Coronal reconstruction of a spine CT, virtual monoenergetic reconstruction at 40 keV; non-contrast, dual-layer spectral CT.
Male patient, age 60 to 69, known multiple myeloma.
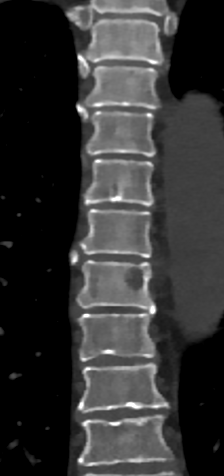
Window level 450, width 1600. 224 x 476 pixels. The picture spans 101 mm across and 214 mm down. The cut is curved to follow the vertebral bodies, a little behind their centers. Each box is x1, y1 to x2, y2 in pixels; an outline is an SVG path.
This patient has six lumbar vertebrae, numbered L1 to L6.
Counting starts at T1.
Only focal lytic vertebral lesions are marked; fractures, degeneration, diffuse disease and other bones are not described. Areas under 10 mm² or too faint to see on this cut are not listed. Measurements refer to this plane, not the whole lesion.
Vertebrae in view: T1 to T10.
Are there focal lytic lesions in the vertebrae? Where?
4 x 4 mm focal osteolytic lesion, at x1=100 y1=188 x2=108 y2=196.
5 x 3 mm focal osteolytic lesion, at x1=90 y1=289 x2=97 y2=298.
10 x 7 mm focal osteolytic lesion, at x1=127 y1=270 x2=142 y2=289.